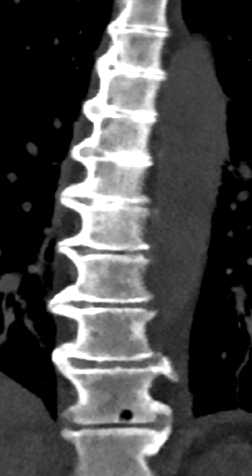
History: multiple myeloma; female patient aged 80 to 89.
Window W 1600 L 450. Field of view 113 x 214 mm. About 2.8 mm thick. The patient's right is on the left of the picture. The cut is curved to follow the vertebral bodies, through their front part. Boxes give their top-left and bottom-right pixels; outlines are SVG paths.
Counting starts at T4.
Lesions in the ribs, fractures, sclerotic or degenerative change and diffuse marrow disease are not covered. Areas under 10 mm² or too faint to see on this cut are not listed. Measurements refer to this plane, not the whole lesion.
Coronal reconstruction of a spine CT, virtual monoenergetic reconstruction at 40 keV; non-contrast, dual-layer spectral CT.
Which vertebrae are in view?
Vertebrae in view: T4 to L1.
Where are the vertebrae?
T4: x1=111 y1=0 x2=167 y2=30
T5: x1=98 y1=29 x2=165 y2=72
T6: x1=84 y1=65 x2=163 y2=116
T7: x1=72 y1=111 x2=155 y2=160
T8: x1=65 y1=157 x2=150 y2=202
T9: x1=62 y1=199 x2=147 y2=249
T10: x1=49 y1=247 x2=150 y2=305
T11: x1=52 y1=306 x2=172 y2=372
T12: x1=57 y1=362 x2=169 y2=422
L1: x1=63 y1=427 x2=169 y2=475
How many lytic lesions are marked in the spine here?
No lytic lesion was outlined on this cut.